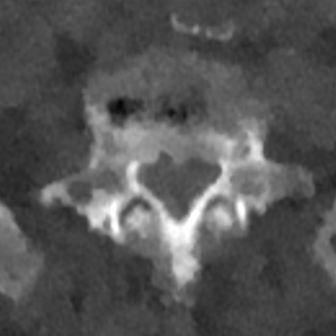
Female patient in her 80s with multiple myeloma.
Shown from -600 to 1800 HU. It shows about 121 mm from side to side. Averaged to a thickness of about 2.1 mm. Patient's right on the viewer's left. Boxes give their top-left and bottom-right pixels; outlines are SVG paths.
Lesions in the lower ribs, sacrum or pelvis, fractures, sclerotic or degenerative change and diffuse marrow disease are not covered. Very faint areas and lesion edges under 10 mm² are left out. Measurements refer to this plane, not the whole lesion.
Spine CT, axial close-up, virtual monoenergetic reconstruction at 40 keV; unenhanced low-dose dual-energy scan.
The slice lies in the lumbar spine.
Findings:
9 x 7 mm focal osteolytic lesion, outline M74 181H88L91 184L89 190L91 195L87 200H72L67 190Z.
Total: one focal osteolytic lesion.